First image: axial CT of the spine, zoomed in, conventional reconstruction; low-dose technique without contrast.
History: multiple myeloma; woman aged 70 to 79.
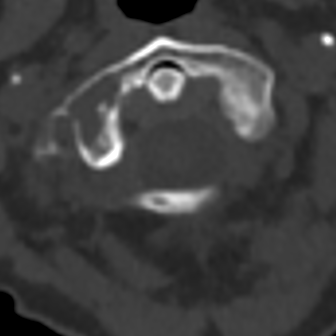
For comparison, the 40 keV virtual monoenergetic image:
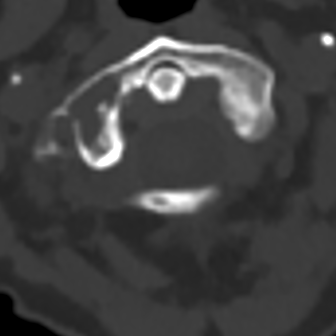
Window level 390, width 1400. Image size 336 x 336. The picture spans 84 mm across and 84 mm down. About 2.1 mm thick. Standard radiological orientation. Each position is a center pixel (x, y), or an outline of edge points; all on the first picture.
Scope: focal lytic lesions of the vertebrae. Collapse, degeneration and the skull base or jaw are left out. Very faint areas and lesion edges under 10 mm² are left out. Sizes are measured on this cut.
The slice cuts parts of C1 and C2.
Findings:
Osteolytic lesion, 18 mm, outline (105, 76) (116, 80) (117, 89) (112, 102) (103, 100) (94, 105) (101, 125) (93, 141) (87, 144) (83, 139) (82, 127) (72, 121) (71, 103).